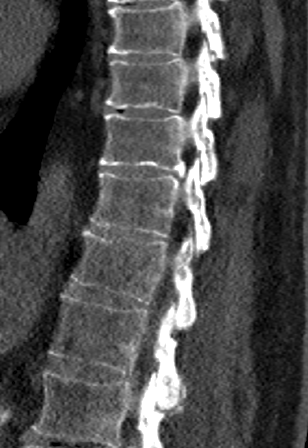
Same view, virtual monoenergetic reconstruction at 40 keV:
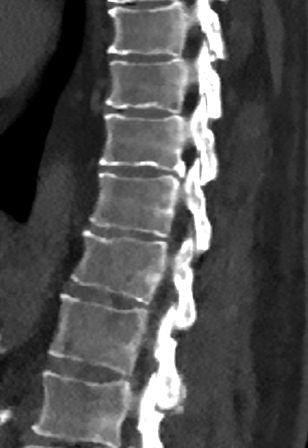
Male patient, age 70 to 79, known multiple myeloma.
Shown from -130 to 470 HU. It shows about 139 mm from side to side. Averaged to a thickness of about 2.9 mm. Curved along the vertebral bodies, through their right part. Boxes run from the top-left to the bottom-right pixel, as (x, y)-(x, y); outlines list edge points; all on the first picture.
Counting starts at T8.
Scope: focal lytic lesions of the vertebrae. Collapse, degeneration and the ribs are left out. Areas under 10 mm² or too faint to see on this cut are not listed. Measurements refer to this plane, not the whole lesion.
Top picture: spine CT, sagittal reformat, monoenergetic 120 keV image; low-dose, no contrast.
The image shows T8 to L2.
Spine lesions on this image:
No lytic lesion was outlined on this cut.